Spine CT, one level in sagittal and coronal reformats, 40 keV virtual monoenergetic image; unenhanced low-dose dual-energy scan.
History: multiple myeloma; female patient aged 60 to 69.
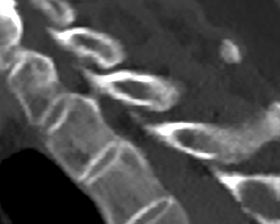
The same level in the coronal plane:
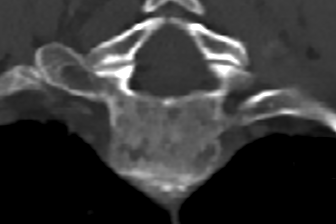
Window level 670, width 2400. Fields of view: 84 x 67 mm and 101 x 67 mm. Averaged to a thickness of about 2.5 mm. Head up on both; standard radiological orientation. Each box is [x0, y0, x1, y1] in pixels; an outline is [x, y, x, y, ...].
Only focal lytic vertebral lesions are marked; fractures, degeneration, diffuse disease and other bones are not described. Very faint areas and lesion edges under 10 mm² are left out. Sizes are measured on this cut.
Cervical and thoracic spine.
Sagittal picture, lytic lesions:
[{"label": "osteolytic lesion", "size": "0.7 x 0.3 cm", "location": "[66, 151, 88, 162]"},
{"label": "osteolytic lesion", "size": "partly shown", "location": "outline [257, 185, 264, 187, 270, 196, 279, 199, 279, 218, 261, 214, 244, 203, 247, 190]"}]
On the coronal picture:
[{"label": "osteolytic lesion", "size": "0.8 x 0.4 cm", "location": "[120, 144, 144, 160]"},
{"label": "osteolytic lesion", "size": "0.8 x 0.5 cm", "location": "[194, 146, 214, 165]"}]
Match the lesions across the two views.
Sagittal [66, 151, 88, 162] matches coronal [120, 144, 144, 160].